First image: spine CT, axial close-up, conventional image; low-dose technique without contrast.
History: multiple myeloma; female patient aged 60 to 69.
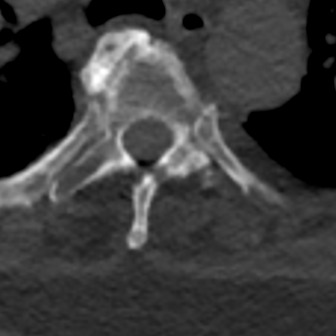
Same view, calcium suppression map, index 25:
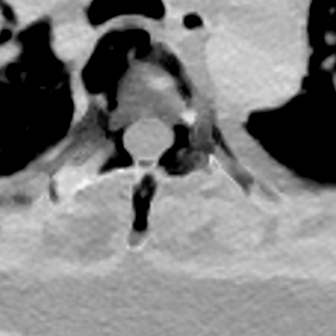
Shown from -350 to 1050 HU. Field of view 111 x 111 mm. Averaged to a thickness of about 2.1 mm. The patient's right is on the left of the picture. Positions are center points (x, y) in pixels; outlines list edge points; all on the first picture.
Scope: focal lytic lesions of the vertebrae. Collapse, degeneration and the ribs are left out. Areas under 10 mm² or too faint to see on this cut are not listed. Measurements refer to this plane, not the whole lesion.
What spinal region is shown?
Region: thoracic spine.
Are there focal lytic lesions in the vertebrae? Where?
No lytic lesion was outlined on this cut.